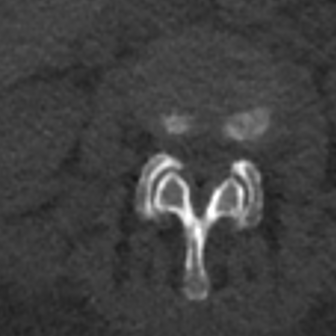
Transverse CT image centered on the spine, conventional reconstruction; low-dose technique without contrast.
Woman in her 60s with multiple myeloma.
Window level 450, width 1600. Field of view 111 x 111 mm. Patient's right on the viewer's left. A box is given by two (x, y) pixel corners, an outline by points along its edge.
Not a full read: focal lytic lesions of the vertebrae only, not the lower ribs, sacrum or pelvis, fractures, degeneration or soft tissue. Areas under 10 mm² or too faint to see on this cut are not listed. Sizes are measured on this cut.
The slice lies in the lumbar spine.
Findings:
No lytic lesion is recorded on this cut.